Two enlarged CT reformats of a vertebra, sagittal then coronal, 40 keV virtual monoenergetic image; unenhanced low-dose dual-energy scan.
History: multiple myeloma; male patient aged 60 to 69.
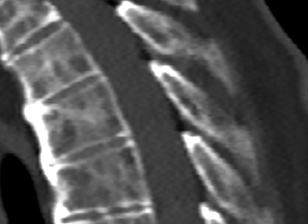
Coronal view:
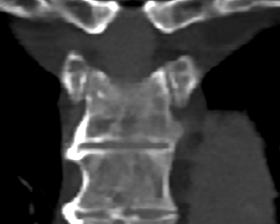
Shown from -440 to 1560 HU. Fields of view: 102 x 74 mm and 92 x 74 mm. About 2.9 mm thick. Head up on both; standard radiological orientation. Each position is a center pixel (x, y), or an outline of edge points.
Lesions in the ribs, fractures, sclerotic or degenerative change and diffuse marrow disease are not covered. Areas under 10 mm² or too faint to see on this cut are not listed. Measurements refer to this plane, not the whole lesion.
Thoracic spine.
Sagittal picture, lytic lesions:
- Partly shown focal lytic lesion, at center (7, 12).
- 6 mm focal lytic lesion, at center (38, 88).
- 5 mm focal lytic lesion, at center (58, 67).
- 7 mm focal lytic lesion, at center (78, 64).
- 5 mm focal lytic lesion, at center (68, 128).
- 7 mm focal lytic lesion, at center (79, 177).
- 5 mm focal lytic lesion, at center (126, 156).
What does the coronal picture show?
- 6 mm focal lytic lesion, at center (101, 125).
- 6 mm focal lytic lesion, at center (128, 119).